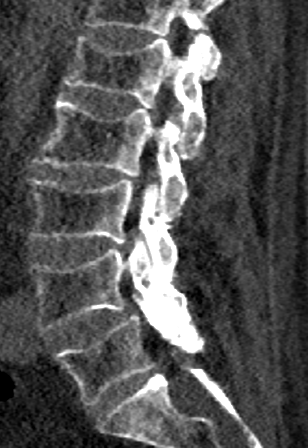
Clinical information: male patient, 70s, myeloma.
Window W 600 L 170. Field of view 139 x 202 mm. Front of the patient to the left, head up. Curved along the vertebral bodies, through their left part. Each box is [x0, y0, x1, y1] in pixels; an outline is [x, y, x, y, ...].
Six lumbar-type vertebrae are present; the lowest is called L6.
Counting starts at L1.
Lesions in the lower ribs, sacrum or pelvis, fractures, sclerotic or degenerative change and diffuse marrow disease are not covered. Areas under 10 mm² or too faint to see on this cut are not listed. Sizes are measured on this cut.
Spine CT, sagittal reformat, standard (polyenergetic) image; non-contrast, dual-layer spectral CT.
Levels shown: L1 to L6.
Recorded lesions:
[{"label": "focal osteolytic lesion", "size": "partly visible", "location": "outline [126, 0, 141, 2, 145, 8, 146, 17, 138, 24, 124, 20, 124, 14, 119, 12, 119, 9, 125, 8, 124, 4]"},
{"label": "focal osteolytic lesion", "size": "7 x 5 mm", "location": "[124, 57, 138, 67]"},
{"label": "focal osteolytic lesion", "size": "18 x 11 mm", "location": "outline [89, 121, 95, 121, 98, 125, 118, 125, 116, 129, 121, 138, 118, 139, 113, 136, 112, 132, 107, 132, 106, 139, 102, 145, 92, 143, 89, 133, 84, 129, 85, 124]"},
{"label": "focal osteolytic lesion", "size": "27 x 14 mm", "location": "outline [53, 189, 59, 193, 64, 193, 66, 197, 77, 196, 78, 204, 82, 205, 82, 209, 85, 211, 90, 210, 93, 213, 92, 219, 88, 221, 89, 228, 85, 227, 83, 221, 84, 212, 80, 213, 80, 224, 82, 227, 76, 227, 71, 230, 66, 224, 61, 223, 62, 214, 57, 208, 53, 210, 50, 204, 45, 203, 42, 193, 43, 191, 50, 192]"},
{"label": "focal osteolytic lesion", "size": "9 x 6 mm", "location": "[70, 358, 86, 371]"},
{"label": "focal osteolytic lesion", "size": "6 x 4 mm", "location": "[104, 341, 115, 350]"}]